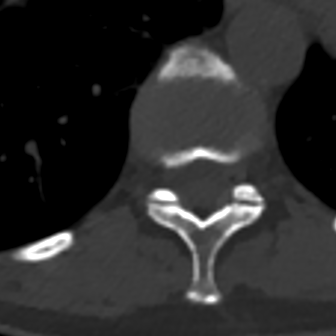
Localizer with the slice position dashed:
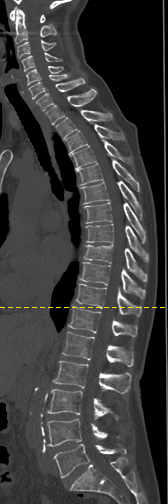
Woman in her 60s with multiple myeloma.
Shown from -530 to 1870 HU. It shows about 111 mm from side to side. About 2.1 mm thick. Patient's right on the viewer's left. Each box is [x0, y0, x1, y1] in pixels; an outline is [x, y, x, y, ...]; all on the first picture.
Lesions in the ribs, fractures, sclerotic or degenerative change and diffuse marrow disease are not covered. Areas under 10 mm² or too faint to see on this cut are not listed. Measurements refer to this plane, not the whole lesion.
Top picture: transverse CT image centered on the spine, monoenergetic 40 keV image; non-contrast, dual-layer spectral CT.
The slice cuts parts of T11 and T12.
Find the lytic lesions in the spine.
No focal lytic lesion is marked on this image.